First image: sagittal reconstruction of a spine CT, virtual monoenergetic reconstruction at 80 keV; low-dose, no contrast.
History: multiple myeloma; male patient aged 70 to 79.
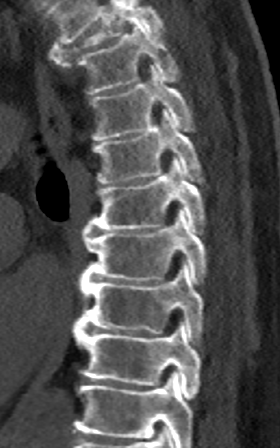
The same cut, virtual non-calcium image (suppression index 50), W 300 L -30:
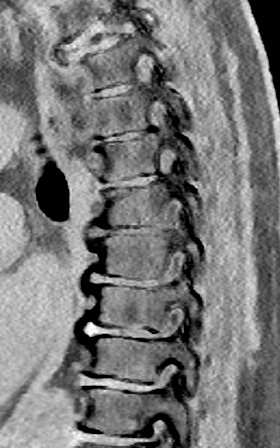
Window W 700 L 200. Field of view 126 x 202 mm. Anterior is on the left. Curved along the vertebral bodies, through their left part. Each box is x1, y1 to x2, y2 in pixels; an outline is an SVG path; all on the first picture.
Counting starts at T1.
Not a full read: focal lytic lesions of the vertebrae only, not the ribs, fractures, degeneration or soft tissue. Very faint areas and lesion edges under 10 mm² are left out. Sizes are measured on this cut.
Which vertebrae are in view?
Levels shown: T1 to T11.
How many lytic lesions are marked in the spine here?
Two osteolytic lesions.
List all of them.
Osteolytic lesion, 12 x 9 mm, seen as 2 separate areas, of which the first was measured, x1=105 y1=290 x2=125 y2=315 and x1=138 y1=300 x2=146 y2=317.
Osteolytic lesion, 8 x 6 mm, at x1=132 y1=363 x2=144 y2=377.